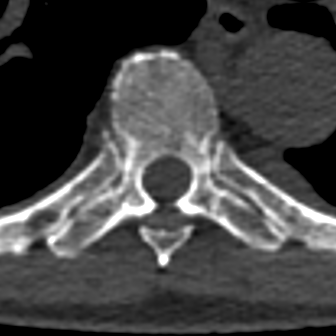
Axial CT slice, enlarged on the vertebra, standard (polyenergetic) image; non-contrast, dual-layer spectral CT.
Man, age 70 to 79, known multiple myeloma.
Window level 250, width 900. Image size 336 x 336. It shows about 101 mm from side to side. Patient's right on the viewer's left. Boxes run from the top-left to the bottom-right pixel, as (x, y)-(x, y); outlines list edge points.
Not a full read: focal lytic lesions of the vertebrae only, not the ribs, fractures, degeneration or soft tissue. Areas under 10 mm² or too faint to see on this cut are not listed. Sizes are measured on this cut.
The slice lies in the thoracic spine.
The vertebra's cross-section is at (47, 50)-(284, 257).
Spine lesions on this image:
No focal lytic lesion is marked on this image.